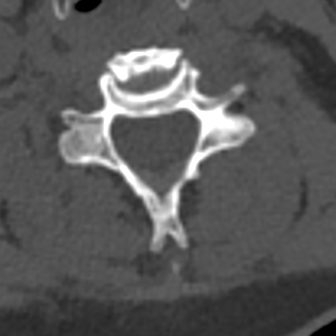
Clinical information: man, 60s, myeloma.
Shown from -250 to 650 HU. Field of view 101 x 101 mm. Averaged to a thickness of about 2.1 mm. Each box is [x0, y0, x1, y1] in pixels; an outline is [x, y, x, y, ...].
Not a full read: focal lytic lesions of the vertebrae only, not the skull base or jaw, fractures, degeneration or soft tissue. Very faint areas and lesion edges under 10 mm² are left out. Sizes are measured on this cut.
Axial CT slice, enlarged on the vertebra, 80 keV virtual monoenergetic image; low-dose technique without contrast.
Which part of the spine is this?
Cervical spine.
Levels in the slice: C5 and C6.
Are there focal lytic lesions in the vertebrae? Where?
No focal lytic lesion is marked on this image.